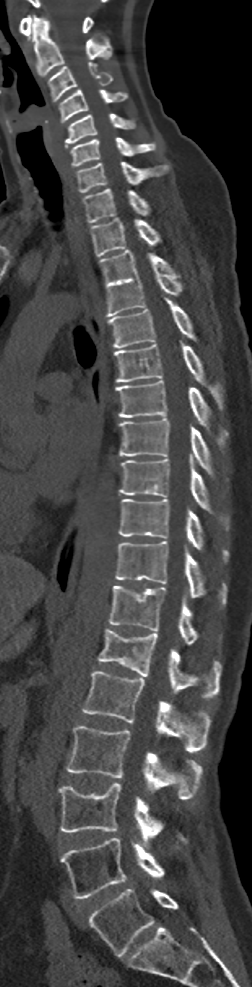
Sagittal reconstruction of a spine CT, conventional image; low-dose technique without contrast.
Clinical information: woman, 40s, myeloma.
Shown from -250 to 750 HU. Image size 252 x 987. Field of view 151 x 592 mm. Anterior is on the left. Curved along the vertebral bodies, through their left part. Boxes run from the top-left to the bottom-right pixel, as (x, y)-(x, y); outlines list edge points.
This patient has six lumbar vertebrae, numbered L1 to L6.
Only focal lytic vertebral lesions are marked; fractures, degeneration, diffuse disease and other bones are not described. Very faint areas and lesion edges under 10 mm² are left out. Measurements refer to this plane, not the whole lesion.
Levels shown: C1 to L6.
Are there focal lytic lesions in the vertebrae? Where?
| Label | Size on this cut | Position |
|---|---|---|
| lytic lesion | 7 mm | (75, 96)-(83, 105) |
| lytic lesion | 6 mm | (110, 223)-(117, 230) |
| lytic lesion | 7 mm | (107, 267)-(115, 278) |
| lytic lesion | 5 mm | (96, 802)-(101, 809) |
| lytic lesion | 11 mm | (70, 861)-(81, 876) |
| lytic lesion | 8 mm | (76, 881)-(85, 891) |
| lytic lesion | 15 mm | (107, 852)-(116, 876) |